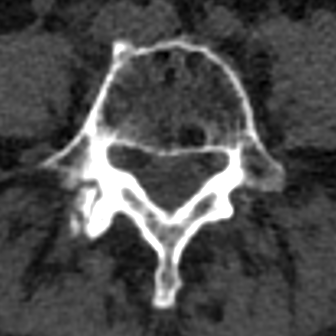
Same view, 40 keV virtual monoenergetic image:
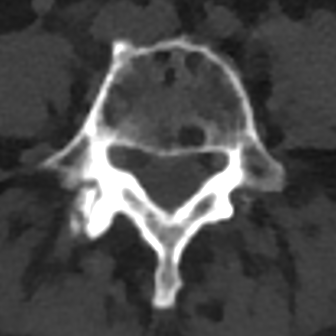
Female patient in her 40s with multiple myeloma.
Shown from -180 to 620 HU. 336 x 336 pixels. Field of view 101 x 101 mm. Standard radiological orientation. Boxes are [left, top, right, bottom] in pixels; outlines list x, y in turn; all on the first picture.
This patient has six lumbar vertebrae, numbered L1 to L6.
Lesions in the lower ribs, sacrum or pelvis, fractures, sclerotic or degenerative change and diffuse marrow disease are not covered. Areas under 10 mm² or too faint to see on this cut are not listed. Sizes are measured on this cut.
First image: axial CT slice, enlarged on the vertebra, standard (polyenergetic) image; non-contrast, dual-layer spectral CT.
Lumbar spine.
The slice passes through L5.
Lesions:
5 by 3 mm focal osteolytic lesion, at [155, 51, 170, 62]. 6 by 3 mm focal osteolytic lesion, at [163, 68, 174, 86]. Focal osteolytic lesion, 8 by 7 mm, at [178, 126, 203, 148]. Focal osteolytic lesion, 6 by 4 mm, at [185, 52, 200, 72].
Summary: four focal osteolytic lesions. Largest: 8 by 7 mm.